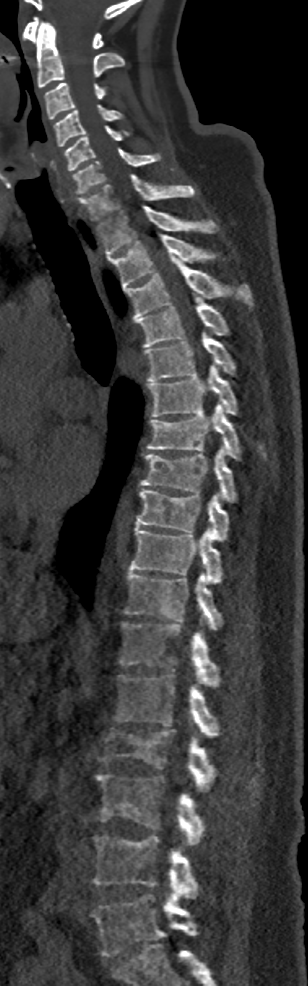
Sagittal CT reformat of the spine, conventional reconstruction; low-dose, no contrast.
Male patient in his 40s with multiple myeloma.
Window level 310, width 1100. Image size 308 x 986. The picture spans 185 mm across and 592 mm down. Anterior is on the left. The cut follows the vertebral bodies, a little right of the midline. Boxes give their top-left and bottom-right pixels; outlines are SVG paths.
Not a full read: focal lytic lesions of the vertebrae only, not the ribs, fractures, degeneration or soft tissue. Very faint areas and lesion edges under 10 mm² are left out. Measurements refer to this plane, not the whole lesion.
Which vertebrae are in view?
The image shows C1 to L5.
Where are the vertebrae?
C1: x1=24 y1=17 x2=103 y2=48
C2: x1=35 y1=22 x2=124 y2=86
C3: x1=44 y1=82 x2=106 y2=117
C4: x1=53 y1=105 x2=122 y2=146
C5: x1=65 y1=126 x2=129 y2=169
C6: x1=73 y1=148 x2=159 y2=192
C7: x1=79 y1=174 x2=194 y2=220
T1: x1=97 y1=206 x2=215 y2=254
T2: x1=109 y1=234 x2=210 y2=288
T3: x1=125 y1=257 x2=251 y2=318
T4: x1=137 y1=298 x2=228 y2=346
T5: x1=145 y1=337 x2=236 y2=380
T6: x1=149 y1=365 x2=265 y2=456
T7: x1=148 y1=405 x2=241 y2=460
T8: x1=141 y1=450 x2=236 y2=501
T9: x1=136 y1=490 x2=228 y2=541
T10: x1=130 y1=529 x2=222 y2=583
T11: x1=123 y1=574 x2=223 y2=629
T12: x1=119 y1=622 x2=220 y2=686
L1: x1=114 y1=675 x2=218 y2=737
L2: x1=99 y1=730 x2=213 y2=790
L3: x1=96 y1=776 x2=202 y2=844
L4: x1=93 y1=836 x2=197 y2=901
L5: x1=91 y1=896 x2=197 y2=955
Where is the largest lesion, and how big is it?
Focal lytic lesion, 15 x 6 mm, at x1=163 y1=498 x2=172 y2=522.
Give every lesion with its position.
- Focal lytic lesion, 5 x 3 mm, at x1=78 y1=142 x2=82 y2=148.
- Focal lytic lesion, 5 x 3 mm, at x1=154 y1=330 x2=160 y2=335.
- Focal lytic lesion, 9 x 4 mm, at x1=155 y1=462 x2=168 y2=472.
- Focal lytic lesion, 5 x 3 mm, at x1=193 y1=468 x2=199 y2=473.
- Focal lytic lesion, 6 x 4 mm, at x1=148 y1=498 x2=155 y2=506.
- Focal lytic lesion, 15 x 6 mm, at x1=163 y1=498 x2=172 y2=522.
- Focal lytic lesion, 10 x 6 mm, at x1=131 y1=600 x2=147 y2=611.
- Focal lytic lesion, 11 x 5 mm, at x1=141 y1=582 x2=159 y2=590.
- Focal lytic lesion, 10 x 4 mm, at x1=155 y1=699 x2=166 y2=711.
- Focal lytic lesion, 11 x 8 mm, at x1=116 y1=741 x2=133 y2=753.
- Focal lytic lesion, 11 x 7 mm, at x1=138 y1=864 x2=153 y2=878.
- Focal lytic lesion, 6 x 4 mm, at x1=146 y1=924 x2=153 y2=931.